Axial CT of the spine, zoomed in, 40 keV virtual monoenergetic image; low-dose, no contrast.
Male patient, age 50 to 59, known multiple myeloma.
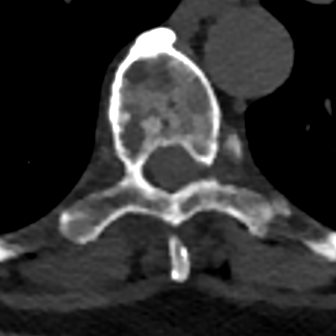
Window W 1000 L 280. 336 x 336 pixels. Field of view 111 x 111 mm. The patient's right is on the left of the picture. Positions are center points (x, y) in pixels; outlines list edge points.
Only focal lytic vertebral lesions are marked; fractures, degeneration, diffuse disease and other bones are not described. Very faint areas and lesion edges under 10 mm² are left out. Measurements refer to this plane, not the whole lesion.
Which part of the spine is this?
Region: thoracic spine.
Levels in the slice: T6 and T7.
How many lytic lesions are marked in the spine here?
Two lytic lesions.
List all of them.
16 mm lytic lesion, at center (146, 71).
18 mm lytic lesion, outline (132, 102) (139, 106) (142, 114) (150, 108) (155, 108) (159, 115) (149, 116) (139, 121) (144, 129) (144, 139) (138, 151) (129, 157) (130, 150) (122, 144) (122, 132) (125, 124) (130, 121) (131, 114) (128, 110) (123, 110) (122, 106).